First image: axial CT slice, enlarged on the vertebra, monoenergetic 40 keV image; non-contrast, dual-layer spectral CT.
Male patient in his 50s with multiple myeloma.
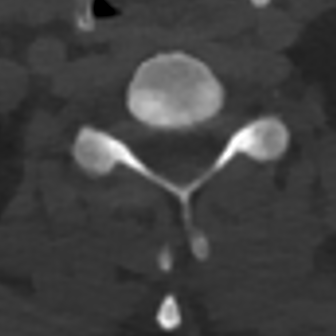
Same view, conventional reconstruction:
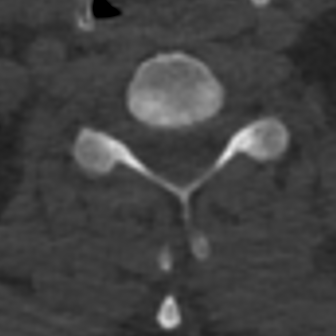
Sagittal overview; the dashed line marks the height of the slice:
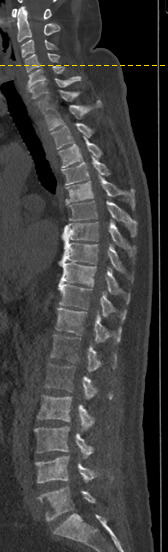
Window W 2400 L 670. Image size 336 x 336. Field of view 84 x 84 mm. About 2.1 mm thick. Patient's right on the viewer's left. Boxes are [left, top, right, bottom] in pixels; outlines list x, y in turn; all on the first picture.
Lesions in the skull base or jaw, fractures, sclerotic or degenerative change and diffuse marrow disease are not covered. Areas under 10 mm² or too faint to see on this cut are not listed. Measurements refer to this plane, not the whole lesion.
Levels in the slice: C4 and C5.
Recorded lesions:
No lytic lesion was outlined on this cut.